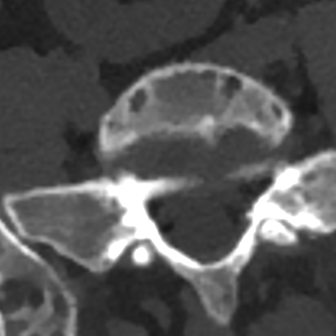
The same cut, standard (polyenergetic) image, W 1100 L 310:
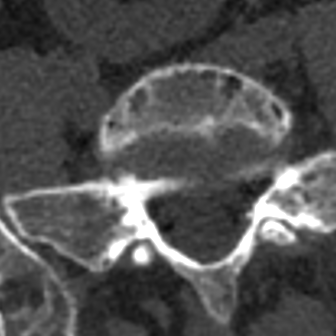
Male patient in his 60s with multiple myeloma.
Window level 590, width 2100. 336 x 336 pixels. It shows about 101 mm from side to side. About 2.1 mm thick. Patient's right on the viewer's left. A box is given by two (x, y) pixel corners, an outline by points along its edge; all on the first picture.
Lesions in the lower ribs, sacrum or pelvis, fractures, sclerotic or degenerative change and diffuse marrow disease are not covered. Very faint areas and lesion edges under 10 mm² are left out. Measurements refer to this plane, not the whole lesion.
First image: axial CT of the spine, zoomed in, monoenergetic 40 keV image; low-dose, no contrast.
The slice lies in the lumbar spine.
Level: L5.
L5 lies at (99, 63)-(294, 264).
Spine lesions on this image:
6 mm lytic lesion, at (132, 91)-(144, 111).
Summary: one lytic lesion.